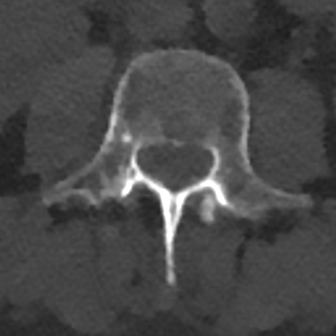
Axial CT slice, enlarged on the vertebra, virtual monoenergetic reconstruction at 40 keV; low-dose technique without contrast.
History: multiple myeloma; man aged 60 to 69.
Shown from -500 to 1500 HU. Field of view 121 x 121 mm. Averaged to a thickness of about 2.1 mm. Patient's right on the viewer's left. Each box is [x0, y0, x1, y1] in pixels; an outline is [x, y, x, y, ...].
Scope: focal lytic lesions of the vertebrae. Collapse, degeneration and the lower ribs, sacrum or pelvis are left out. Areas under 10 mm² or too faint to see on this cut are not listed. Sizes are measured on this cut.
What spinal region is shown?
Lumbar spine.
Vertebra: [43, 50, 306, 279].
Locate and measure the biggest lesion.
Lytic lesion, 15 x 8 mm, at [218, 100, 241, 141].
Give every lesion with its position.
Lytic lesion, 8 x 6 mm, at [120, 102, 141, 120].
Lytic lesion, 15 x 8 mm, at [218, 100, 241, 141].